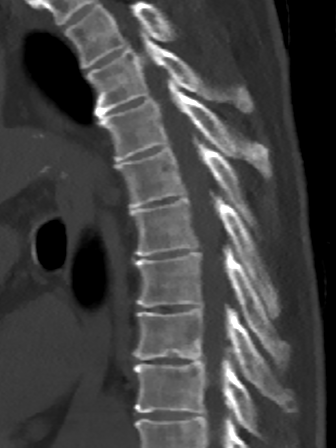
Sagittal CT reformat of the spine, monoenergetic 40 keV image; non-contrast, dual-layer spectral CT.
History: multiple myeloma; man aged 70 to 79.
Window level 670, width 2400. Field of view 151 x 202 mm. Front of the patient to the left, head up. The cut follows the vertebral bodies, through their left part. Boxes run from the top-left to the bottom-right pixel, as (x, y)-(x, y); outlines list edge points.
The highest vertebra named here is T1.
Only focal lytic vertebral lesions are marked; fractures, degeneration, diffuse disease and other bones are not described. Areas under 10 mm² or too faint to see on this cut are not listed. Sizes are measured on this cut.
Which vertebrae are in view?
The image shows T1 to T10.
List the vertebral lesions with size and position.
Partly shown focal osteolytic lesion, at (52, 0)-(67, 11).